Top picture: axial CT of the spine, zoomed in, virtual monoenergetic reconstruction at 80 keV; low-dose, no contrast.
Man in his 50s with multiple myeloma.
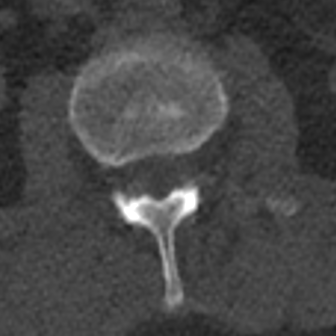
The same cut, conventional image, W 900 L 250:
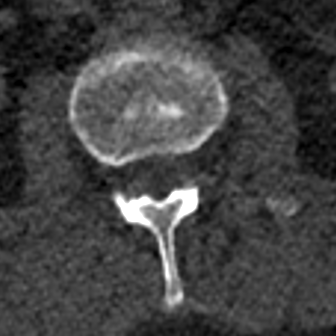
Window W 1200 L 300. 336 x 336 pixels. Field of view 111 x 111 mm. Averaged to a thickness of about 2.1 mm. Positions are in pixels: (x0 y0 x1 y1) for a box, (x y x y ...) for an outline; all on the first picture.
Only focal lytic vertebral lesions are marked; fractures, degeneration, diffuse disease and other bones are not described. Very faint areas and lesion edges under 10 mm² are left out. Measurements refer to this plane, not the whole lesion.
Region: lumbar spine.
Level: L2.
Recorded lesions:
No lytic lesion was outlined on this cut.